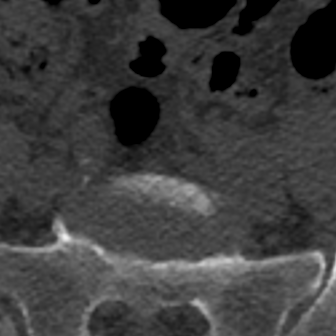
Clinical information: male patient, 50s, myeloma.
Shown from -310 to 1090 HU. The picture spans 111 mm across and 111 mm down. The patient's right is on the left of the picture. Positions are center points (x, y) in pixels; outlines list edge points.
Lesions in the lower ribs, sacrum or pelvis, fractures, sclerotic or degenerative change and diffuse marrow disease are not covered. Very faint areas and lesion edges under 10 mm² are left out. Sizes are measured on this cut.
Spine CT, axial close-up, standard (polyenergetic) image; low-dose technique without contrast.
Region: lumbar spine.
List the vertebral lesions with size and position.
No focal lytic lesion is marked on this image.